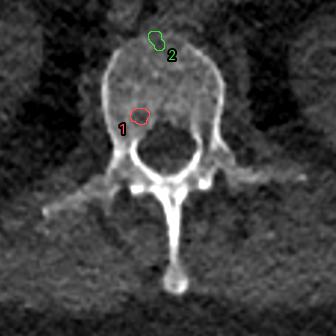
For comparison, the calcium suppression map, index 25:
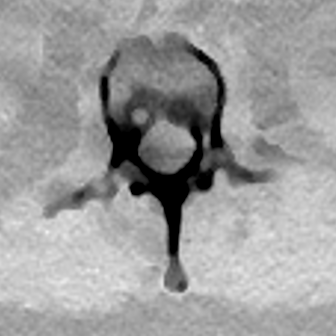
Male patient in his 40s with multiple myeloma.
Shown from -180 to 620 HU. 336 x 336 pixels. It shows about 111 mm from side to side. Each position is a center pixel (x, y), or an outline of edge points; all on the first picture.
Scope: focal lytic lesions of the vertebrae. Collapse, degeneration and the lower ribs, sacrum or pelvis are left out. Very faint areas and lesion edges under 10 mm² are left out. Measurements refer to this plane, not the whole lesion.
First image: axial CT of the spine, zoomed in, conventional reconstruction; unenhanced low-dose dual-energy scan.
Region: lumbar spine.
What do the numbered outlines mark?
1. Lytic lesion, 6 mm, at center (139, 116).
2. Lytic lesion, 7 mm, at center (156, 40).